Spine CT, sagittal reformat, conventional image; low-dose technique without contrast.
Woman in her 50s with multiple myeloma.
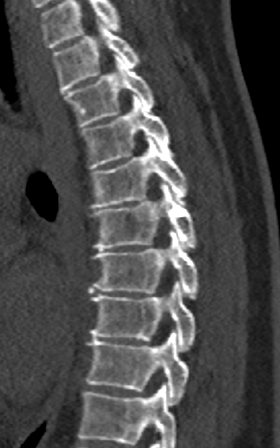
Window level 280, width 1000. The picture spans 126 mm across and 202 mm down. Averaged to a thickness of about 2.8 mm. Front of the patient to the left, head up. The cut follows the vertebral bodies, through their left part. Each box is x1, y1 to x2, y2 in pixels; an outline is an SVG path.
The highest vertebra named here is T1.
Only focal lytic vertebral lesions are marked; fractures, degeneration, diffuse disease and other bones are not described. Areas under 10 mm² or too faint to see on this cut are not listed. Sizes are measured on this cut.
Levels shown: T1 to T10.
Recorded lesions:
11 x 5 mm lytic lesion, at x1=125 y1=213 x2=137 y2=236; about 60 HU inside.